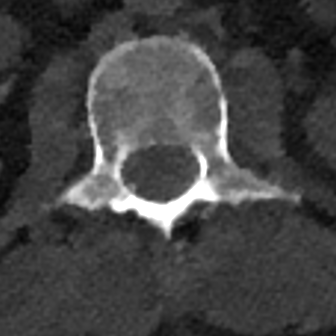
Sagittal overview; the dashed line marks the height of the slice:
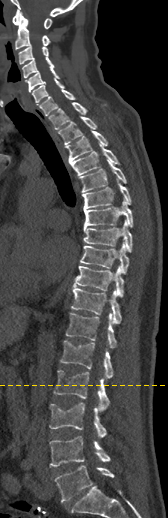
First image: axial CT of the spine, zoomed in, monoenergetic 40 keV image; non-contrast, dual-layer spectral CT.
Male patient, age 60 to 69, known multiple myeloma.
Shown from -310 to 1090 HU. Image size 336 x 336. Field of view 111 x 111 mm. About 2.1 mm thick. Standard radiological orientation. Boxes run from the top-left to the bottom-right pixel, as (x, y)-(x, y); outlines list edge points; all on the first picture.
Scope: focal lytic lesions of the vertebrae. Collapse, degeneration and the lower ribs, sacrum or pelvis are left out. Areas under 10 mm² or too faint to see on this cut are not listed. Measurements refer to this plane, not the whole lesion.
This is L2.
The vertebra's cross-section is at (63, 38)-(299, 232).
Recorded lesions:
- 20 by 10 mm focal osteolytic lesion, outline (98, 100) (112, 101) (117, 119) (125, 122) (124, 126) (119, 126) (114, 131) (112, 143) (116, 149) (110, 158) (103, 155) (107, 148) (97, 137) (97, 125) (103, 118) (100, 114) (94, 113) (94, 102).